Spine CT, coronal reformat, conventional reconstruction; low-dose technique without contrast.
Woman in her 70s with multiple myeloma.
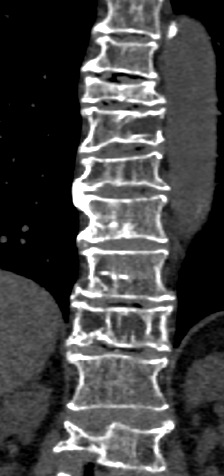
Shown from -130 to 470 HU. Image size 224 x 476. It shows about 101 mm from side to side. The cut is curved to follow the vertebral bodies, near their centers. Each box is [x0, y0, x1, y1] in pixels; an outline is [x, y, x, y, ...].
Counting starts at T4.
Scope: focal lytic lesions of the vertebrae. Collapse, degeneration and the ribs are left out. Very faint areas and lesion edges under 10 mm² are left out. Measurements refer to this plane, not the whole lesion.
Levels shown: T4 to L1.
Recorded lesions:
| Finding | Size | Location |
|---|---|---|
| focal osteolytic lesion | 10 x 4 mm | in 3 parts (size of the first), [121, 1, 131, 23], [145, 3, 152, 13] and [145, 19, 152, 26] |
| focal osteolytic lesion | 10 x 7 mm, attenuation near 30 HU | [106, 44, 120, 64] |
| focal osteolytic lesion | 19 x 11 mm, attenuation near 30 HU | in 2 parts (size of the first), [119, 116, 159, 139] and [93, 112, 113, 129] |
| focal osteolytic lesion | 10 x 6 mm, attenuation near 20 HU | [88, 162, 104, 181] |
| focal osteolytic lesion | 15 x 10 mm, attenuation near 30 HU | [123, 159, 152, 180] |
| focal osteolytic lesion | 15 x 7 mm, attenuation near 30 HU | [95, 255, 111, 286] |
| focal osteolytic lesion | 18 x 13 mm, attenuation near 20 HU | in 3 parts (size of the first), [110, 313, 144, 341], [80, 310, 105, 331] and [151, 314, 160, 337] |
| focal osteolytic lesion | 6 x 4 mm | [78, 437, 89, 445] |
| focal osteolytic lesion | 14 x 8 mm, attenuation near 10 HU | [136, 435, 152, 464] |